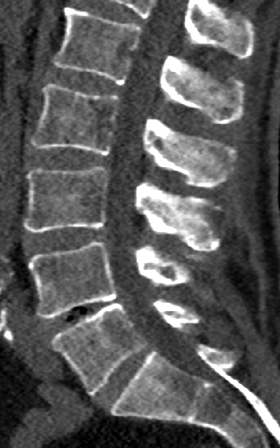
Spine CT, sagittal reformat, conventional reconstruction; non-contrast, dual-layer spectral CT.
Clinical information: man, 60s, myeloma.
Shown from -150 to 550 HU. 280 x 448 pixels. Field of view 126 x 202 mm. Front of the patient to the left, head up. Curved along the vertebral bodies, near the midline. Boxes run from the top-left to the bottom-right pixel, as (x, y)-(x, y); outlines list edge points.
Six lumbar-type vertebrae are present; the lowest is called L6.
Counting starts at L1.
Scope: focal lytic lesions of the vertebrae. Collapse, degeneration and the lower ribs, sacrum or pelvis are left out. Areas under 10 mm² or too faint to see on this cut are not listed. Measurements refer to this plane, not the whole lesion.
Vertebrae in view: L1 to L6.
Vertebrae:
L1: (109, 0)-(252, 57)
L2: (54, 8)-(241, 124)
L3: (31, 85)-(229, 187)
L4: (25, 167)-(218, 251)
L5: (29, 243)-(186, 318)
L6: (52, 302)-(199, 393)
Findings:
No lytic lesion was outlined on this cut.